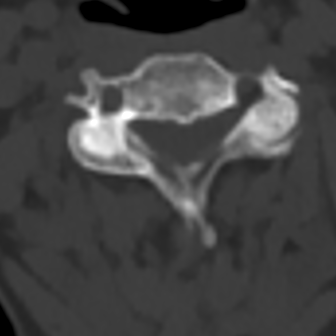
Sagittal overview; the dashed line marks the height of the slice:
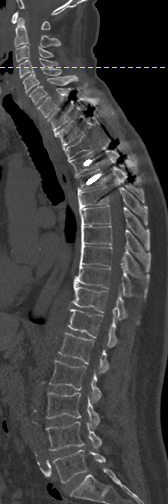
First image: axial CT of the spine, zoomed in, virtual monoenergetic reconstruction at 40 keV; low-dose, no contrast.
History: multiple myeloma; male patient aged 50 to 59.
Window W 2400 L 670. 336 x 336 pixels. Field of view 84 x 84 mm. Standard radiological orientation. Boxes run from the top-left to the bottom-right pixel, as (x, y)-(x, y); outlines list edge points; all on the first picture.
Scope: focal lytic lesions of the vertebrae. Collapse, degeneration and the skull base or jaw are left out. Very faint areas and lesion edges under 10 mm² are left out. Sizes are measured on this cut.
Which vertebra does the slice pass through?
Levels in the slice: C4 and C5.
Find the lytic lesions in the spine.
No lytic lesion was outlined on this cut.